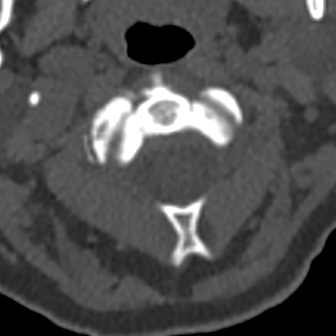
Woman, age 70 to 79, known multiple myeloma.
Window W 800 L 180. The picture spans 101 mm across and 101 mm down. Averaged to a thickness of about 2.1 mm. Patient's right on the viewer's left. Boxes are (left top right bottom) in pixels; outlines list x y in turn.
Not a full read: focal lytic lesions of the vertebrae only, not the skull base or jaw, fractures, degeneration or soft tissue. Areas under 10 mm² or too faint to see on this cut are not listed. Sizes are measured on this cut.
Axial CT slice, enlarged on the vertebra, virtual monoenergetic reconstruction at 120 keV; low-dose, no contrast.
The slice cuts parts of C1 and C2.
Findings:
No lytic lesion is recorded on this cut.